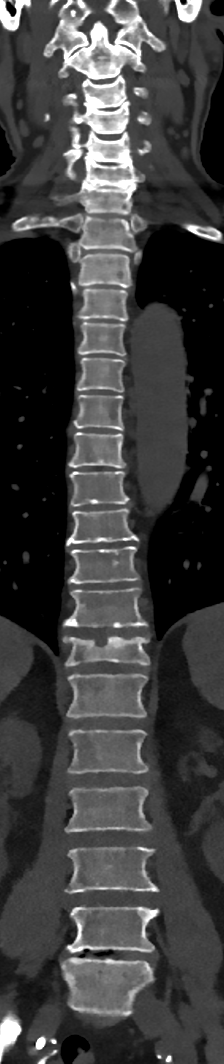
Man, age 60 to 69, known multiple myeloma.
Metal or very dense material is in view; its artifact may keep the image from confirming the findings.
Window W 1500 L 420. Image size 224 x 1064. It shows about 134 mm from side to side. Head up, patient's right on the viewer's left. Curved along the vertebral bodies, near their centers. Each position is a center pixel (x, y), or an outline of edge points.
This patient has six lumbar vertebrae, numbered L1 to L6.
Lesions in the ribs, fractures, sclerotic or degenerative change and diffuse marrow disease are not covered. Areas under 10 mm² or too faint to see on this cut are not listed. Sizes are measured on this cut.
Spine CT, coronal reformat, monoenergetic 40 keV image; unenhanced low-dose dual-energy scan.
Levels shown: C1 to L6.
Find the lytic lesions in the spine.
Lytic lesion, 14 by 8 mm, at center (112, 409).
Lytic lesion, 12 by 8 mm, at center (87, 455).
Lytic lesion, 6 by 4 mm, at center (78, 657).